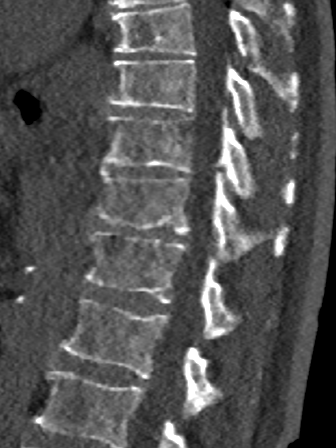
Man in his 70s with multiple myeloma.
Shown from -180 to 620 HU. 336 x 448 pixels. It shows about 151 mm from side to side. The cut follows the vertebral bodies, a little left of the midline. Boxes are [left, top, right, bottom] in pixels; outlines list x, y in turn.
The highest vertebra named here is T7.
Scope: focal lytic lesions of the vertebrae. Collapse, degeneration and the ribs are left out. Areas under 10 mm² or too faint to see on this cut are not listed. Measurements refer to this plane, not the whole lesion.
Sagittal CT reformat of the spine, conventional image; low-dose, no contrast.
Vertebrae in view: T7 to L2.
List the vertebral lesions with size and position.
[{"label": "focal lytic lesion", "size": "15 mm", "location": "[130, 16, 152, 47]", "density": "attenuation near 70 HU"},
{"label": "focal lytic lesion", "size": "6 mm", "location": "[154, 125, 162, 138]"},
{"label": "focal lytic lesion", "size": "8 mm", "location": "[178, 123, 193, 135]"},
{"label": "focal lytic lesion", "size": "6 mm", "location": "[128, 183, 140, 193]"},
{"label": "focal lytic lesion", "size": "12 mm", "location": "[102, 236, 126, 260]", "density": "attenuation near 40 HU"},
{"label": "focal lytic lesion", "size": "6 mm", "location": "[140, 278, 153, 286]"},
{"label": "focal lytic lesion", "size": "12 mm", "location": "[80, 327, 94, 353]", "density": "attenuation near 60 HU"}]